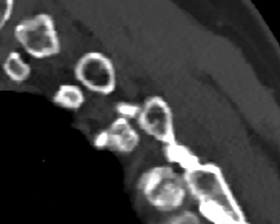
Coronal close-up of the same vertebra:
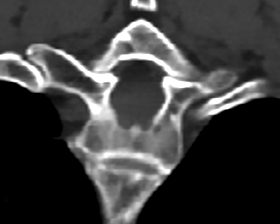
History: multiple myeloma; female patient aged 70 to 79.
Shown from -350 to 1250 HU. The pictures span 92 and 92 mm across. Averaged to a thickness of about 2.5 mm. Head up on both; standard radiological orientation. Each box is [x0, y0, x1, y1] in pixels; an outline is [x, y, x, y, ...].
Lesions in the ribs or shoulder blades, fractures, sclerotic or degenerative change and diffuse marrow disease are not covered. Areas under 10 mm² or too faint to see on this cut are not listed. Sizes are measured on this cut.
Sagittal and coronal CT close-ups of one vertebra, virtual monoenergetic reconstruction at 40 keV; non-contrast, dual-layer spectral CT.
Region: thoracic spine.
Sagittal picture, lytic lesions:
- Focal osteolytic lesion, 8 x 5 mm, at [85, 63, 106, 84].
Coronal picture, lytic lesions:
Focal osteolytic lesion, 12 x 5 mm, outline [61, 62, 78, 72, 87, 81, 80, 85, 63, 79, 56, 66].
Focal osteolytic lesion, 8 x 5 mm, at [120, 186, 138, 206].
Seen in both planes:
The lesion at [85, 63, 106, 84] (sagittal) is the one at [56, 62, 87, 85] (coronal).